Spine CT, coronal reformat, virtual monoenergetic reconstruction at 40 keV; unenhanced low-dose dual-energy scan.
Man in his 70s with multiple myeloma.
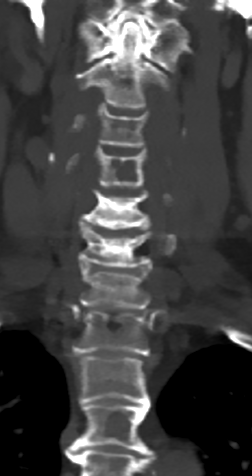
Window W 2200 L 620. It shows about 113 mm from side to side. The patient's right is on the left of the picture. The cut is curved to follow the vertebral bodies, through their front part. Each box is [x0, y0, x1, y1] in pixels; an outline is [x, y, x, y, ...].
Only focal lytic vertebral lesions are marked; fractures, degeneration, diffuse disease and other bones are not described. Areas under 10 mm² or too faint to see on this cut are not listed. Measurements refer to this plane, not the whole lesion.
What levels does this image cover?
Levels shown: C1 to T4.
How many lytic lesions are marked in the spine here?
Five focal lytic lesions.
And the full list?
13 mm focal lytic lesion, at [107, 70, 134, 88].
14 mm focal lytic lesion, at [111, 160, 136, 180].
7 mm focal lytic lesion, at [107, 319, 121, 332].
15 mm focal lytic lesion, at [103, 411, 130, 441].
10 mm focal lytic lesion, at [109, 458, 127, 474].